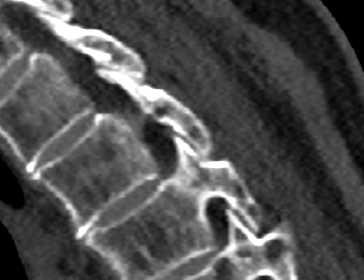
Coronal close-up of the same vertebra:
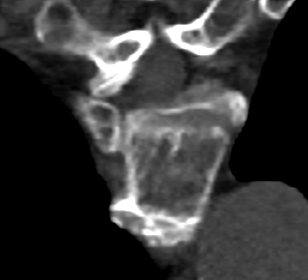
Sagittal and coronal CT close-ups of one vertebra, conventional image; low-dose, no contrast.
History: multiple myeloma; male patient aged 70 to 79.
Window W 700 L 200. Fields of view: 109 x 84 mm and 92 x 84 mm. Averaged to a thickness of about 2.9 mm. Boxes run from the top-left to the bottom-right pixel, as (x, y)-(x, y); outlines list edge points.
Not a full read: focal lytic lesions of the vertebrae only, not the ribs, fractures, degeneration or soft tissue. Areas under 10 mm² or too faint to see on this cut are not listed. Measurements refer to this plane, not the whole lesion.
The pictures show the thoracic spine.
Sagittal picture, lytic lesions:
[{"label": "focal lytic lesion", "size": "partly shown", "location": "outline (7, 106) (15, 106) (19, 110) (16, 117) (32, 130) (36, 138) (32, 150) (25, 150) (12, 134) (10, 126) (0, 123) (1, 109)"},
{"label": "focal lytic lesion", "size": "11 by 8 mm", "location": "in 2 parts (size of the first), (50, 158)-(84, 189) and (72, 180)-(107, 206)"},
{"label": "focal lytic lesion", "size": "6 by 5 mm", "location": "(99, 142)-(114, 161)"},
{"label": "focal lytic lesion", "size": "14 by 8 mm", "location": "in 2 parts (size of the first), (134, 220)-(172, 260) and (128, 246)-(146, 269)"},
{"label": "focal lytic lesion", "size": "partly shown", "location": "(216, 258)-(231, 279)"}]
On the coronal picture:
[{"label": "focal lytic lesion", "size": "23 by 17 mm", "location": "in 2 parts (size of the first), outline (163, 139) (170, 144) (170, 154) (160, 172) (177, 182) (192, 181) (199, 188) (197, 193) (176, 204) (184, 210) (178, 214) (165, 206) (139, 203) (145, 192) (142, 184) (155, 163) (158, 146) and (198, 151)-(212, 171)"}]